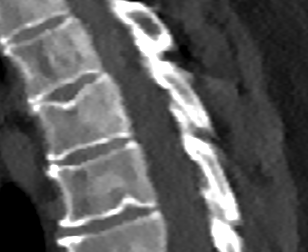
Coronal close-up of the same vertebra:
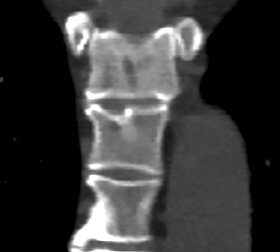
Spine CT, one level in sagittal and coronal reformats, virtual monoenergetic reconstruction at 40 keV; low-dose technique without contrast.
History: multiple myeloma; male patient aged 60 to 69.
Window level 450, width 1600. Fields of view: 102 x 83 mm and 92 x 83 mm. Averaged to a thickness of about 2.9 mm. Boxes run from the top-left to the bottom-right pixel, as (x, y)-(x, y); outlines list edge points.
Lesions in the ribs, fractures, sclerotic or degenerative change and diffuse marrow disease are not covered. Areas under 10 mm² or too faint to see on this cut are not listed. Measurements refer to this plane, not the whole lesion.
Thoracic spine.
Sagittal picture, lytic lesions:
- Lytic lesion, 1.2 x 0.5 cm, at (37, 42)-(53, 77).
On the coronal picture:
- Lytic lesion, 0.5 x 0.3 cm, at (122, 61)-(133, 74).